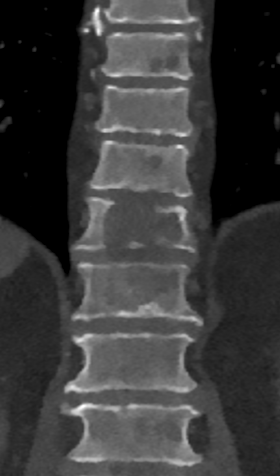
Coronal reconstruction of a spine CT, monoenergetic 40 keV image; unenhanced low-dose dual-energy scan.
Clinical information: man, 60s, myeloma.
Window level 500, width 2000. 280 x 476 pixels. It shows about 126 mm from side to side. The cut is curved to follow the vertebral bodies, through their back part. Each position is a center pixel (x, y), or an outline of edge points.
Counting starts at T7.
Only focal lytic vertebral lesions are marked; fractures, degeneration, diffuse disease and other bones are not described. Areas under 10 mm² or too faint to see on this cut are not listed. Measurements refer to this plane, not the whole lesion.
The image shows T7 to L2.
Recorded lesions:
10 mm focal lytic lesion, in 2 parts (size of the first), center (171, 59) and center (156, 64).
6 mm focal lytic lesion, at center (151, 162).
36 mm focal lytic lesion, outline (130, 202) (160, 213) (176, 213) (176, 221) (181, 228) (180, 240) (156, 235) (153, 243) (129, 240) (126, 245) (106, 245) (104, 214) (112, 205).
12 mm focal lytic lesion, at center (169, 281).
16 mm focal lytic lesion, outline (167, 414) (182, 415) (177, 418) (181, 441) (175, 447) (169, 446) (170, 444) (175, 443) (169, 438) (155, 434) (156, 431) (153, 430) (153, 427) (150, 425) (153, 426) (156, 423) (164, 421).